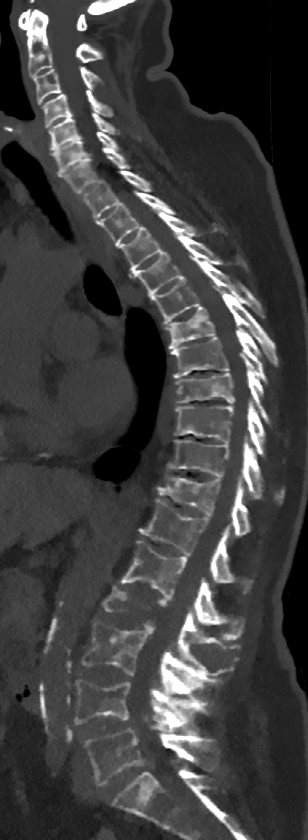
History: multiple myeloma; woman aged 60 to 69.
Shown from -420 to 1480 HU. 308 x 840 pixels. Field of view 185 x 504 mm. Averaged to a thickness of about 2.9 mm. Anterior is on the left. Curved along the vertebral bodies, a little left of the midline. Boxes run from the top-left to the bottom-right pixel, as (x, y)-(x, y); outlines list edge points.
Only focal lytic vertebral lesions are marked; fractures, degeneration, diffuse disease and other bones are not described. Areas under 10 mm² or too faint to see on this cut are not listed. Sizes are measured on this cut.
Spine CT, sagittal reformat, monoenergetic 40 keV image; non-contrast, dual-layer spectral CT.
Levels shown: C1 to L5.
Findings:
8 x 6 mm focal lytic lesion, at (32, 42)-(42, 53). Focal lytic lesion, 6 x 4 mm, at (46, 75)-(54, 83). 6 x 4 mm focal lytic lesion, at (61, 155)-(68, 163). Focal lytic lesion, 13 x 5 mm, at (106, 220)-(120, 238). Focal lytic lesion, 10 x 7 mm, at (128, 249)-(142, 262). 12 x 6 mm focal lytic lesion, at (142, 273)-(157, 286). Focal lytic lesion, 5 x 3 mm, at (186, 280)-(192, 285). Focal lytic lesion, 7 x 3 mm, at (184, 384)-(189, 393). Focal lytic lesion, 10 x 3 mm, at (180, 448)-(184, 463). 6 x 3 mm focal lytic lesion, at (219, 448)-(224, 456).
Total: ten focal lytic lesions.